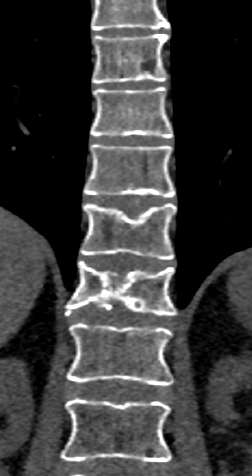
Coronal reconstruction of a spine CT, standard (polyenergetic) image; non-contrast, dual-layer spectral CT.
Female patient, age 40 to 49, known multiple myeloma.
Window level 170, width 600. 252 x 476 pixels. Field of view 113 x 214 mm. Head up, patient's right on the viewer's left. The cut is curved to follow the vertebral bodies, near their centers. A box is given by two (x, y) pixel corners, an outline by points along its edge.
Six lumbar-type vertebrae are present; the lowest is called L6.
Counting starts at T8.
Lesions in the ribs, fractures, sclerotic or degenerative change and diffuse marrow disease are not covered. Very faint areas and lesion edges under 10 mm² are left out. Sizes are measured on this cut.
The image shows T8 to L3.
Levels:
T8: (91, 0)-(168, 29)
T9: (91, 35)-(167, 83)
T10: (91, 88)-(172, 136)
T11: (84, 144)-(175, 196)
T12: (80, 204)-(176, 258)
L1: (65, 262)-(175, 315)
L2: (67, 324)-(172, 384)
L3: (61, 399)-(170, 461)
Recorded lesions:
| Finding | Size | Location |
|---|---|---|
| lytic lesion | 8 by 6 mm | (102, 59)-(116, 71) |
| lytic lesion | 13 by 7 mm | (141, 45)-(155, 73) |
| lytic lesion | 12 by 5 mm | (102, 218)-(113, 244) |
| lytic lesion | 7 by 4 mm | (115, 437)-(124, 451) |